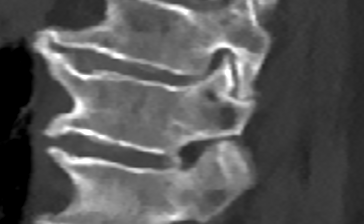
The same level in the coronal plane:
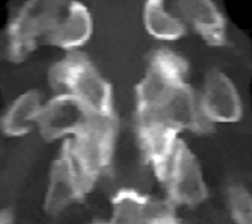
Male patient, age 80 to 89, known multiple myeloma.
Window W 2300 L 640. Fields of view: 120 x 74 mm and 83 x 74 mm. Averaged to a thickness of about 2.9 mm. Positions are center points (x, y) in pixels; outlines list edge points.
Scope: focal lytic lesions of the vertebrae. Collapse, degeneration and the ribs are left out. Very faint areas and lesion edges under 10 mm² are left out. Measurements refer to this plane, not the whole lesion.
Sagittal and coronal CT close-ups of one vertebra, monoenergetic 40 keV image; non-contrast, dual-layer spectral CT.
Region: thoracic spine.
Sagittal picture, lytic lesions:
8 x 6 mm focal lytic lesion, at center (225, 116).
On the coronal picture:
10 x 6 mm focal lytic lesion, at center (65, 114).
4 x 3 mm focal lytic lesion, at center (181, 113).
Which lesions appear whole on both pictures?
Sagittal center (225, 116) matches coronal center (65, 114); AP 6 mm, transverse 9 mm, craniocaudal 8 mm.